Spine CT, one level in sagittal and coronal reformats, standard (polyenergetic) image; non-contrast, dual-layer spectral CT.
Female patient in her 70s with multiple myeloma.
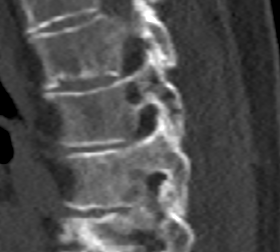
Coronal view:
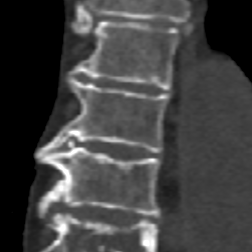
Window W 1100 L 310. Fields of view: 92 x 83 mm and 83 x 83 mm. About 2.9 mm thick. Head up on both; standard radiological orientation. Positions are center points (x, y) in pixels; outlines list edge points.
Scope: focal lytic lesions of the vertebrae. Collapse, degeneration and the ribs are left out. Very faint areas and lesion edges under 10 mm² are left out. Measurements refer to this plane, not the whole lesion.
The pictures show the thoracic spine.
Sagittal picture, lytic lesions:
12 x 7 mm osteolytic lesion, at center (64, 60); attenuation near 60 HU.
5 x 4 mm osteolytic lesion, at center (90, 111).
7 x 4 mm osteolytic lesion, at center (132, 92).
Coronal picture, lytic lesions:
- 5 x 4 mm osteolytic lesion, at center (151, 118).
- 7 x 5 mm osteolytic lesion, at center (138, 175).
- Partly shown osteolytic lesion, at center (104, 238); attenuation near 40 HU.
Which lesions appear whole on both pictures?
The lesion at center (90, 111) (sagittal) is the one at center (151, 118) (coronal): 5 mm front to back, 4 mm side to side, 4 mm tall.